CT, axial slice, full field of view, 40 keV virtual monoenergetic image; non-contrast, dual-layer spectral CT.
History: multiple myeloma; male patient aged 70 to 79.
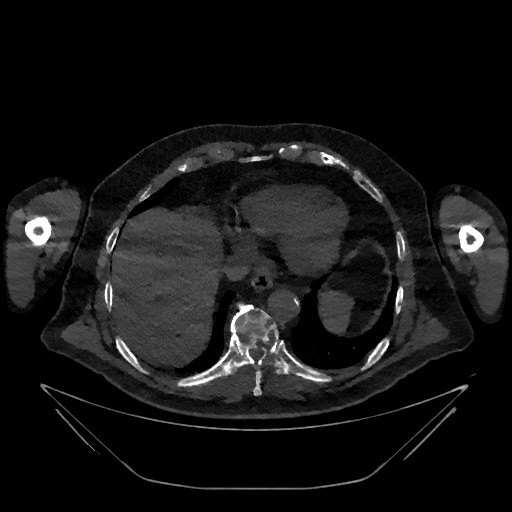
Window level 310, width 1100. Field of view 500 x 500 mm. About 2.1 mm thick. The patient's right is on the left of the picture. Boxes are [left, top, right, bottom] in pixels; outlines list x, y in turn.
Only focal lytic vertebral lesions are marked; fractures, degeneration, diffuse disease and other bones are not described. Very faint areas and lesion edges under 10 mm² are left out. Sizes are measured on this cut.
Region: thoracic spine.
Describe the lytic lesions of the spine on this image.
Lytic lesion, 1.4 x 0.8 cm, at [236, 314, 245, 325]. Lytic lesion, 1.5 x 1.0 cm, at [237, 332, 249, 343]. 1.2 x 0.5 cm lytic lesion, at [248, 310, 260, 314]. Lytic lesion, 3.1 x 1.9 cm, seen as 2 separate areas, of which the first was measured, [256, 330, 275, 360] and [265, 319, 272, 327].
Summary: four lytic lesions. The largest measures 3.1 x 1.9 cm.